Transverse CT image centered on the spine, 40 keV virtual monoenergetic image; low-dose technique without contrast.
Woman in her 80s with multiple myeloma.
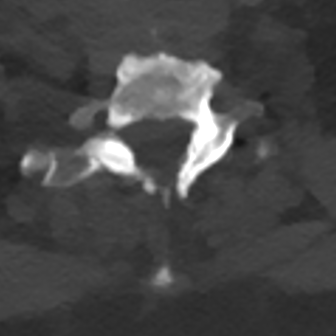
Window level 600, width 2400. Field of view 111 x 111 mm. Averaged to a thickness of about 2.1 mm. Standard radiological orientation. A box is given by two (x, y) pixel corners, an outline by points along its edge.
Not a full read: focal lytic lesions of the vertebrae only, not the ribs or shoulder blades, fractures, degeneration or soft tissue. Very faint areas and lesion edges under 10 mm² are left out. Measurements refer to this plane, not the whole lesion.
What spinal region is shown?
The slice lies in the cervical and thoracic spine.
The slice cuts parts of C6, C7 and T1.
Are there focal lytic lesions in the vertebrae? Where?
No lytic lesion was outlined on this cut.